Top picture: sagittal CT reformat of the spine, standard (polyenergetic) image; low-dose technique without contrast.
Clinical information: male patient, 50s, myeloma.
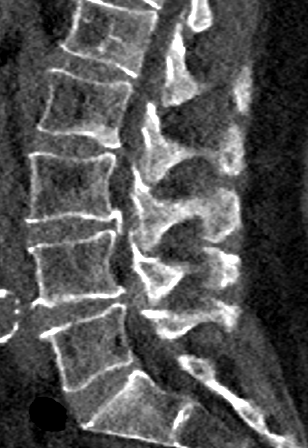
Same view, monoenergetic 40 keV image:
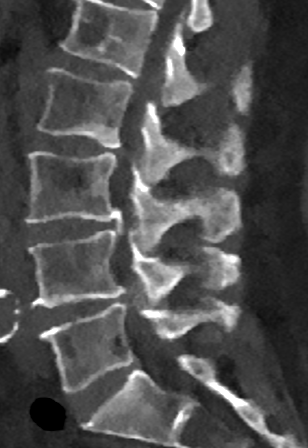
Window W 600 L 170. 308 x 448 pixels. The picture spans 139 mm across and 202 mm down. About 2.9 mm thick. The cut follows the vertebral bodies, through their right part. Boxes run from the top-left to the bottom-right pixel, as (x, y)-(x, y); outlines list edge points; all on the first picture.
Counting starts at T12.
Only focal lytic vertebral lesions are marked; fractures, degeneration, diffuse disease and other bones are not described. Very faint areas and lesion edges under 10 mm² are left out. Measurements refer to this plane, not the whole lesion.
The image shows T12 to L5.
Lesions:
Focal lytic lesion, 2.0 x 1.3 cm, at (79, 3)-(108, 46).
Focal lytic lesion, 0.8 x 0.5 cm, at (72, 171)-(82, 186).
Focal lytic lesion, 1.0 x 0.5 cm, at (61, 336)-(75, 356).
Focal lytic lesion, 1.1 x 0.6 cm, at (111, 335)-(127, 357).